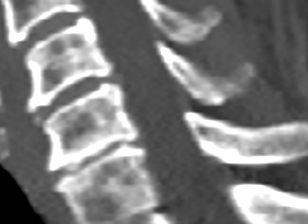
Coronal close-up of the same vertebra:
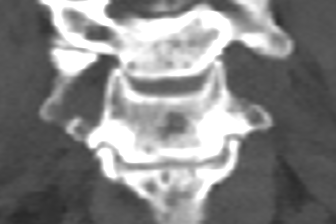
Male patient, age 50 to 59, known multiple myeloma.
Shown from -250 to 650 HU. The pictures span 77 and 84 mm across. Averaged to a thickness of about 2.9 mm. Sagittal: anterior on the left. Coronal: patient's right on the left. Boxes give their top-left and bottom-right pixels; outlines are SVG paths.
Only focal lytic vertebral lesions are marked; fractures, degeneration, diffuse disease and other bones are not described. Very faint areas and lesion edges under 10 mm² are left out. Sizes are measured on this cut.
Spine CT, one level in sagittal and coronal reformats, 80 keV virtual monoenergetic image; unenhanced low-dose dual-energy scan.
Cervical and thoracic spine.
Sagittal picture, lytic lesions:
- Focal lytic lesion, partly visible, at x1=13 y1=0 x2=31 y2=18.
- Focal lytic lesion, 5 x 5 mm, outline M48 63L61 69V79L56 83H49L43 78V70Z.
- Focal lytic lesion, 10 x 5 mm, outline M83 113L91 118L92 126L76 139L70 149H65L62 145L64 129L71 127Z.
- Focal lytic lesion, partly visible, outline M86 196L106 197L118 205L120 211L106 223H92L85 215L83 200Z.
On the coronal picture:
- Focal lytic lesion, 7 x 5 mm, outline M172 112L182 117L185 123L182 130L164 136L161 131Z.
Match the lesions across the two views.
Sagittal x1=62 y1=113 x2=92 y2=149 matches coronal x1=161 y1=112 x2=185 y2=136; AP 8 mm, transverse 6 mm, craniocaudal 9 mm.